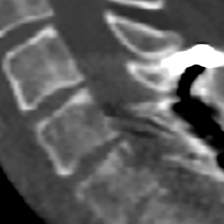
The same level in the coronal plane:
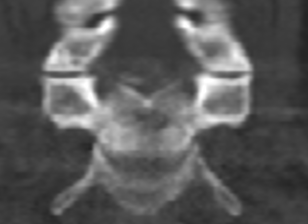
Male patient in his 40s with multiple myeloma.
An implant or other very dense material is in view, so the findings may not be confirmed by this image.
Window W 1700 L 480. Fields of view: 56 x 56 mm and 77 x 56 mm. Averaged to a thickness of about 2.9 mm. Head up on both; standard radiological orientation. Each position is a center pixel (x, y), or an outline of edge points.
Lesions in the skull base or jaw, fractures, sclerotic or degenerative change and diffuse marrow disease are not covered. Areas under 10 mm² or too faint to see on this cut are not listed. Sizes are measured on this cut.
Spine CT, one level in sagittal and coronal reformats, conventional reconstruction; low-dose technique without contrast.
Region: cervical spine.
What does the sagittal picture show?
Focal lytic lesion, 7 x 4 mm, outline (89, 108) (99, 114) (102, 132) (85, 125) (85, 111).
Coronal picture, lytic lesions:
8 x 5 mm focal lytic lesion, outline (151, 113) (168, 116) (169, 125) (157, 132) (146, 130) (139, 115).
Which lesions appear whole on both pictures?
Sagittal center (93, 120) matches coronal center (154, 122); AP 5 mm, transverse 8 mm, craniocaudal 6 mm.